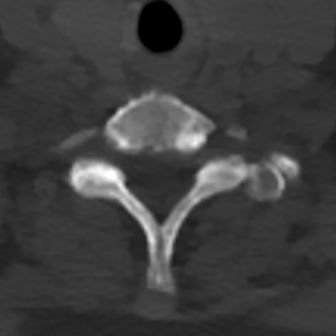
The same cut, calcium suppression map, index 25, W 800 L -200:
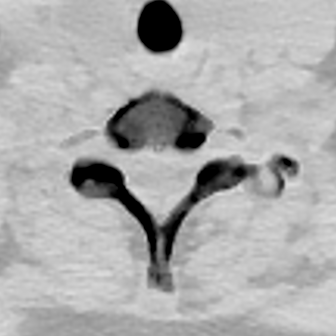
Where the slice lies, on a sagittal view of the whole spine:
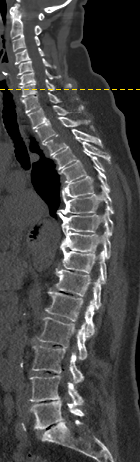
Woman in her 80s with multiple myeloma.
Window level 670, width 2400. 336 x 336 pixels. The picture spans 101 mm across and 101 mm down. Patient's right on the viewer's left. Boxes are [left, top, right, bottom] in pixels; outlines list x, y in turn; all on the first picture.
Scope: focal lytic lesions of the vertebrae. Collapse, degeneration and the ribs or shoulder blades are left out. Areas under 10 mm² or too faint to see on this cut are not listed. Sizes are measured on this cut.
First image: axial CT slice, enlarged on the vertebra, 40 keV virtual monoenergetic image; unenhanced low-dose dual-energy scan.
Levels in the slice: C7 and T1.
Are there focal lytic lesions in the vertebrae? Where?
No lytic lesion was outlined on this cut.